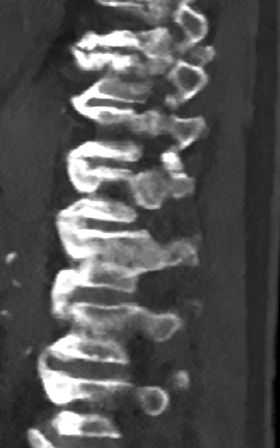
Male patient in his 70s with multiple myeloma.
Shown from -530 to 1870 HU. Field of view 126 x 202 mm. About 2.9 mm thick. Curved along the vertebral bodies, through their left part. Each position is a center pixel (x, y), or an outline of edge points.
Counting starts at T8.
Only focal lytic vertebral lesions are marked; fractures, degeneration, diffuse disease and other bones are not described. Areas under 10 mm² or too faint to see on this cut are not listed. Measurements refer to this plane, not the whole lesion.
Sagittal reconstruction of a spine CT, 40 keV virtual monoenergetic image; low-dose technique without contrast.
The image shows T8 to L3.
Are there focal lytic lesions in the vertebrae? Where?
No focal lytic lesion is marked on this image.